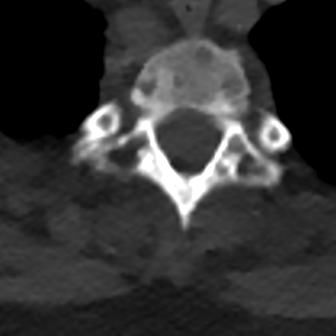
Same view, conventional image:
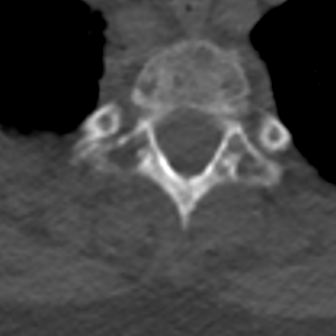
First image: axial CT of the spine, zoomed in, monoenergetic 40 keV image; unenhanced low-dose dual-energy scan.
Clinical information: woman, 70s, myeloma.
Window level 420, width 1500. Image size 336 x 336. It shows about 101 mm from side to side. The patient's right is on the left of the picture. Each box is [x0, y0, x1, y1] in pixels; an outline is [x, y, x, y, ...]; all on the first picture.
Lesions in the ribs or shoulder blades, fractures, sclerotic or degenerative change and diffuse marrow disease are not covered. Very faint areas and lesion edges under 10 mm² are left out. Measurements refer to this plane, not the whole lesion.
Region: thoracic spine.
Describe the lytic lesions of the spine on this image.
- 4 by 4 mm focal osteolytic lesion, at [141, 82, 153, 94].
- 5 by 4 mm focal osteolytic lesion, at [196, 47, 211, 59].
- 5 by 3 mm focal osteolytic lesion, at [238, 157, 251, 172].